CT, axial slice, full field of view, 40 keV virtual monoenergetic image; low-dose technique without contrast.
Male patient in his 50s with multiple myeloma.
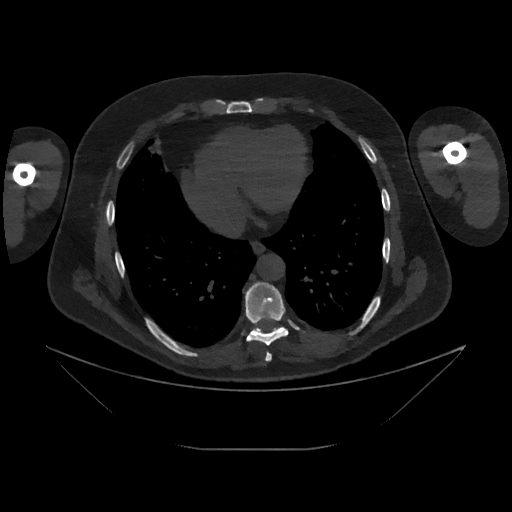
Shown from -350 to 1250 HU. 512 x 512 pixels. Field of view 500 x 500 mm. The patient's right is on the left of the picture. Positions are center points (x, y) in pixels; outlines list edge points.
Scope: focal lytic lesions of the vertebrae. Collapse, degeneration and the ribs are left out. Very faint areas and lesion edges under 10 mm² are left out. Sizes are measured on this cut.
Thoracic spine.
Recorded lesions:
No lytic lesion is recorded on this cut.